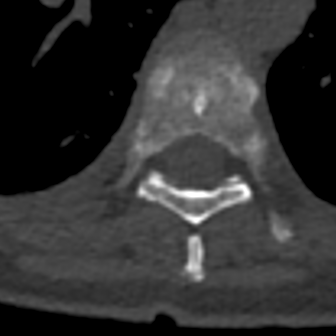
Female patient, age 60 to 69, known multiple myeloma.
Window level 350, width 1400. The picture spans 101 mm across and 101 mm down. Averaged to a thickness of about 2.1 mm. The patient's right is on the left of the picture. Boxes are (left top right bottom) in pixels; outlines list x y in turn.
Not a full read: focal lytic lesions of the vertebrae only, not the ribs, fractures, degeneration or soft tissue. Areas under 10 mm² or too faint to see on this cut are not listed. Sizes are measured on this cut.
Transverse CT image centered on the spine, conventional reconstruction; low-dose technique without contrast.
Region: thoracic spine.
The vertebra's cross-section is at (136 70 291 239).
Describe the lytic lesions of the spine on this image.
| Label | Size on this cut | Position |
|---|---|---|
| focal lytic lesion | 0.6 x 0.5 cm | (231 126 249 144) |